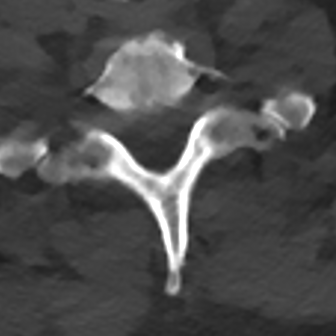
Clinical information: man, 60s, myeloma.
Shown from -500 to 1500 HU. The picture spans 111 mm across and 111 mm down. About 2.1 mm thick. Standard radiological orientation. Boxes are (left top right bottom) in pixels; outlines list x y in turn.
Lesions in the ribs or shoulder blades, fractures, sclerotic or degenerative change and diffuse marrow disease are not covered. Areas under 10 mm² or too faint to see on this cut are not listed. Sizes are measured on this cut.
Transverse CT image centered on the spine, 40 keV virtual monoenergetic image; unenhanced low-dose dual-energy scan.
Cervical and thoracic spine.
The slice cuts parts of C7 and T1.
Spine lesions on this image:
No lytic lesion was outlined on this cut.